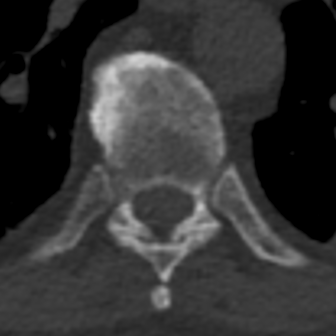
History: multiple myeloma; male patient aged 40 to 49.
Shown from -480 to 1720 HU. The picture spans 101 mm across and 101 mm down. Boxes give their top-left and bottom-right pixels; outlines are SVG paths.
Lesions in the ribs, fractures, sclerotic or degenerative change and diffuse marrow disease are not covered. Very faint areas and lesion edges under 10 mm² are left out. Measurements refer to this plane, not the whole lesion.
Spine CT, axial close-up, standard (polyenergetic) image; unenhanced low-dose dual-energy scan.
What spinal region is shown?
Region: thoracic spine.
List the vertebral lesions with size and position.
No lytic lesion is recorded on this cut.